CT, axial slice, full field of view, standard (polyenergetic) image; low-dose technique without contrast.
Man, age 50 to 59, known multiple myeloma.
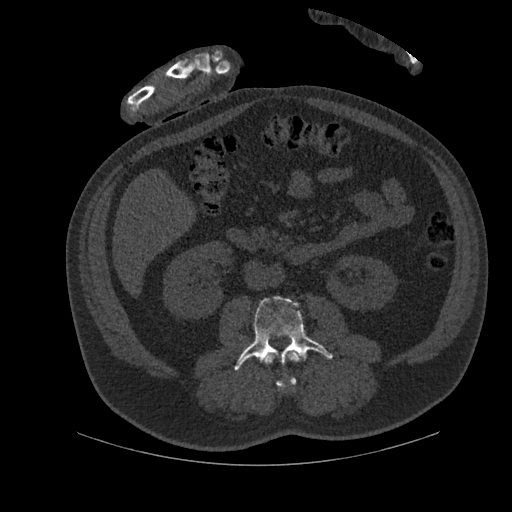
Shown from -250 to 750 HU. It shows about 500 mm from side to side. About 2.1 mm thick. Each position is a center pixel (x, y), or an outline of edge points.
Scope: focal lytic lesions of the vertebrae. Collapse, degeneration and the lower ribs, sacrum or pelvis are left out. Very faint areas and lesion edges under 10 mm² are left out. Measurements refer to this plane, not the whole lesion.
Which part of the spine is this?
Lumbar spine.
The slice cuts parts of L2 and L3.
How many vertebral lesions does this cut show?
Two focal lytic lesions.
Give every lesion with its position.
Focal lytic lesion, 22 by 14 mm, at center (264, 317); attenuation near 70 HU.
Focal lytic lesion, 10 by 6 mm, at center (274, 306); attenuation near -10 HU.